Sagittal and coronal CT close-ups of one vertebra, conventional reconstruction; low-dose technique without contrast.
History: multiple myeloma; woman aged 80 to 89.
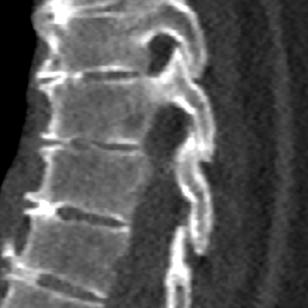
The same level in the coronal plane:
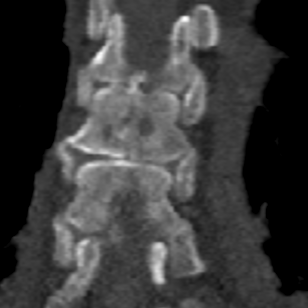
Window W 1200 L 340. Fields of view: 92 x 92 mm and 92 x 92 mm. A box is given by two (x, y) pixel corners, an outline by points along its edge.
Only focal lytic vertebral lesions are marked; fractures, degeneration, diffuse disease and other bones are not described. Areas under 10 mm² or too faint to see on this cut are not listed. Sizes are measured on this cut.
The pictures show the thoracic spine.
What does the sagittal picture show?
[{"label": "focal osteolytic lesion", "size": "6 by 5 mm", "location": "(123, 114)-(141, 129)"}]
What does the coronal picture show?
[{"label": "focal osteolytic lesion", "size": "5 by 3 mm", "location": "(102, 124)-(111, 139)"}]
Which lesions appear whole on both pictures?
The lesion at (123, 114)-(141, 129) (sagittal) is the one at (102, 124)-(111, 139) (coronal): 6 mm front to back, 3 mm side to side, 5 mm tall.